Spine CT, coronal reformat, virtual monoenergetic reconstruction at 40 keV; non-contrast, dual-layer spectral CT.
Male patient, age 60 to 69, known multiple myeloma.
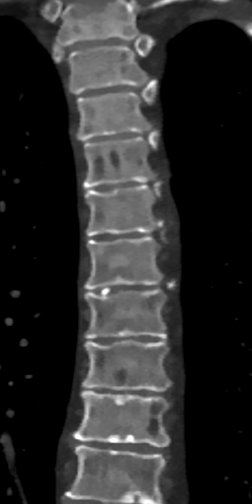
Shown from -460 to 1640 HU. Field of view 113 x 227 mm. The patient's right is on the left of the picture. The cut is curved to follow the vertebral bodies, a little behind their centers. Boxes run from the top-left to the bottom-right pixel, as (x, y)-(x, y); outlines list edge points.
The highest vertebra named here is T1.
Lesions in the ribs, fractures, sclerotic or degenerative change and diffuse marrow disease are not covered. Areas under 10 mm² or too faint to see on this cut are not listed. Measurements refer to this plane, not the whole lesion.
Levels shown: T1 to T10.
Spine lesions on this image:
Focal osteolytic lesion, 9 mm, at (93, 156)-(103, 175).
Focal osteolytic lesion, 8 mm, at (109, 151)-(118, 167).
Focal osteolytic lesion, 7 mm, at (114, 369)-(124, 383).
Focal osteolytic lesion, 8 mm, seen as 2 separate areas, of which the first was measured, (145, 416)-(157, 434) and (150, 403)-(161, 414).
Focal osteolytic lesion, 9 mm, at (140, 463)-(155, 480).